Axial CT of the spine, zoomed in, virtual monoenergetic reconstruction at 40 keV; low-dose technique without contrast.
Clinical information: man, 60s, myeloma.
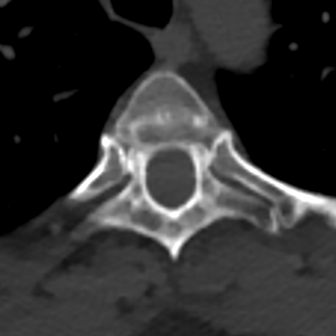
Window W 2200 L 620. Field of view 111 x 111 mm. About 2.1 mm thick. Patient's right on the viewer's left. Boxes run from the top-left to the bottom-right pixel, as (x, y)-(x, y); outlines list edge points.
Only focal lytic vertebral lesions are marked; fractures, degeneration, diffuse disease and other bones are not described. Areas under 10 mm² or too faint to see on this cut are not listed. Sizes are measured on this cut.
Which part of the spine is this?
Region: thoracic spine.
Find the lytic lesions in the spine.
No lytic lesion is recorded on this cut.